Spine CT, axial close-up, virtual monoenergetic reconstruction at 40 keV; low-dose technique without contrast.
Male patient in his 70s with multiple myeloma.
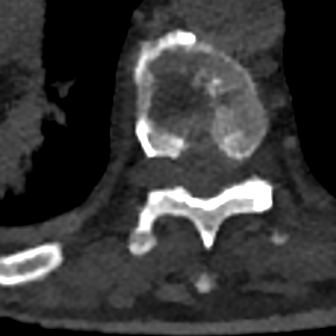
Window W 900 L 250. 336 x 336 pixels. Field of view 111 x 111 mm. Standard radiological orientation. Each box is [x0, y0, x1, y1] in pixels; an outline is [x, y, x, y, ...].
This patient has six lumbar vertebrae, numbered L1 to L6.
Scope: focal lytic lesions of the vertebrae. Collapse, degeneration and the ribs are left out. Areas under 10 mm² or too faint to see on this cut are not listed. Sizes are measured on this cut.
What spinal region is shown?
Region: thoracic spine.
Vertebra: [130, 32, 271, 253].
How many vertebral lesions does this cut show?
One osteolytic lesion.
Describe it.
- 26 x 20 mm osteolytic lesion, outline [178, 48, 189, 55, 197, 55, 197, 68, 191, 83, 196, 88, 202, 86, 209, 101, 202, 111, 178, 110, 158, 123, 149, 115, 151, 98, 156, 90, 149, 68, 164, 50, 173, 52].